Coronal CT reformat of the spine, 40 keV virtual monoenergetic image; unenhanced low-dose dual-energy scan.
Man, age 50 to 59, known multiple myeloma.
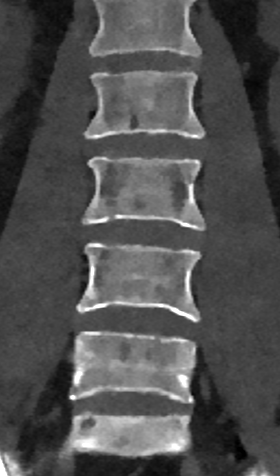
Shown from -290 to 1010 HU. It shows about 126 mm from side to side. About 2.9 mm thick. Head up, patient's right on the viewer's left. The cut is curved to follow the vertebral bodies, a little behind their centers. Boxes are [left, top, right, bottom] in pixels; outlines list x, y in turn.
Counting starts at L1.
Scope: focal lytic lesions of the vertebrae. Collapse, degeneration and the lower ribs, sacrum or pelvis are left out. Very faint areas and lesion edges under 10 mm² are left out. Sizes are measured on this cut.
Levels shown: L1 to L5.
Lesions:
| Finding | Size | Location |
|---|---|---|
| focal osteolytic lesion | 1.6 x 0.8 cm | [100, 163, 116, 195] |
| focal osteolytic lesion | 0.6 x 0.5 cm | [133, 198, 145, 209] |
| focal osteolytic lesion | 1.3 x 0.7 cm | [170, 180, 186, 209] |
| focal osteolytic lesion | 0.9 x 0.3 cm | seen as 2 separate areas, of which the first was measured, [96, 266, 102, 286] and [100, 250, 110, 259] |
| focal osteolytic lesion | 0.9 x 0.4 cm | [120, 341, 129, 361] |